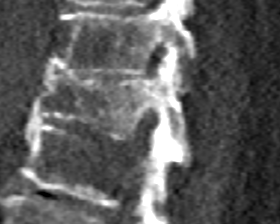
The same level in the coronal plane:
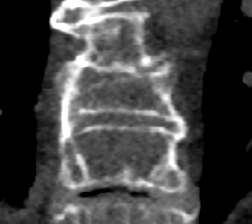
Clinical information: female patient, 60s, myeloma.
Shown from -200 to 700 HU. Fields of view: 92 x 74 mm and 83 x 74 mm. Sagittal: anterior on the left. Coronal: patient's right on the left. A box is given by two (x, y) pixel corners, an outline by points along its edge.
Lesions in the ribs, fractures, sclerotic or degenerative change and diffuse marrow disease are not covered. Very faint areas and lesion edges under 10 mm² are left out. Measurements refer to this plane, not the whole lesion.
Spine CT, one level in sagittal and coronal reformats, standard (polyenergetic) image; low-dose, no contrast.
Thoracic spine.
The pictures are centered on T10. Neighbors in view: T8, T9, T11 and T12.
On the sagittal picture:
- 16 mm focal osteolytic lesion, at (72, 27)-(113, 66).
- 11 mm focal osteolytic lesion, in 2 parts (size of the first), (43, 84)-(74, 112) and (82, 93)-(106, 112).
- 29 mm focal osteolytic lesion, outline (46, 135) (57, 135) (71, 142) (106, 149) (112, 191) (108, 193) (86, 183) (69, 184) (53, 174) (42, 178) (37, 168) (43, 162).
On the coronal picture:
14 mm focal osteolytic lesion, outline (122, 20) (129, 25) (132, 33) (132, 43) (137, 53) (134, 60) (125, 59) (118, 51) (101, 51) (97, 48) (101, 40) (108, 45) (115, 43) (121, 33).
20 mm focal osteolytic lesion, at (97, 81)-(157, 108).
31 mm focal osteolytic lesion, in 2 parts (size of the first), outline (103, 130) (159, 135) (164, 139) (164, 152) (144, 177) (136, 176) (132, 167) (125, 164) (113, 176) (94, 178) (83, 154) (78, 151) (71, 155) (70, 149) (78, 135) and (72, 166)-(81, 180).
Partly shown focal osteolytic lesion, outline (111, 203) (120, 214) (118, 218) (120, 223) (91, 223) (92, 220) (104, 219).
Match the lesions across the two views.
The lesion at (72, 27)-(113, 66) (sagittal) is the one at (97, 20)-(137, 60) (coronal): 14 mm front to back, 13 mm side to side, 13 mm tall.